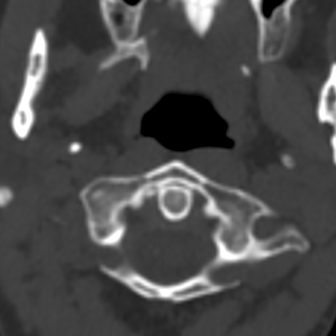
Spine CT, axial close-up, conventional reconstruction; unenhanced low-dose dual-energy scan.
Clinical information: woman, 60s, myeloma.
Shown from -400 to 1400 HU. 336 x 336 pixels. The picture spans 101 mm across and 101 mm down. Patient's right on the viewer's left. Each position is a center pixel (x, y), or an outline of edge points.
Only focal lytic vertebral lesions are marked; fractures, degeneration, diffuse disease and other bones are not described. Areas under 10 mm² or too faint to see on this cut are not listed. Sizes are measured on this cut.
Levels in the slice: C1 and C2.
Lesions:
No lytic lesion was outlined on this cut.